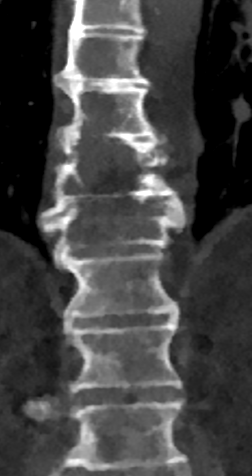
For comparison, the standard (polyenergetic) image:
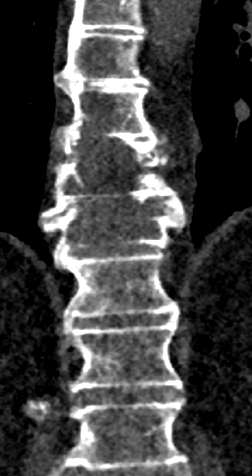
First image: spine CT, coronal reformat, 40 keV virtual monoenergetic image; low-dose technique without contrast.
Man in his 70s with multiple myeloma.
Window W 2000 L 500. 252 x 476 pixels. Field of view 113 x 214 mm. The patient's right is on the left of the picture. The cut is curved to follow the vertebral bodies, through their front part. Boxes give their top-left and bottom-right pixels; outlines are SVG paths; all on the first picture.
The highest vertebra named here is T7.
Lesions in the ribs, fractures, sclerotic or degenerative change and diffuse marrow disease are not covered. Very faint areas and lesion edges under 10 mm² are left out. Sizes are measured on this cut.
Levels shown: T7 to L2.
Lesions:
[{"label": "osteolytic lesion", "size": "20 mm", "location": "outline M88 38H99L115 43L113 50L117 65L116 73L95 77L86 74L83 69L79 68L77 64L81 60L79 52L82 51L81 46Z"},
{"label": "osteolytic lesion", "size": "21 mm", "location": "x1=81 y1=91 x2=117 y2=132"},
{"label": "osteolytic lesion", "size": "49 mm", "location": "outline M107 147L132 150L131 163L141 169L134 180L135 187L127 194L141 203L147 199H162V203H153L150 206L154 212L150 215L140 211L134 215L117 214L112 218L114 227L102 214L84 217L80 223L85 228L95 225L97 234L86 243L82 239L70 240V225L82 210L79 202L91 200L82 194H66L63 186L69 177L83 182L77 168L79 148Z"},
{"label": "osteolytic lesion", "size": "6 mm", "location": "x1=134 y1=268 x2=144 y2=278"},
{"label": "osteolytic lesion", "size": "15 mm", "location": "x1=96 y1=434 x2=119 y2=462"}]